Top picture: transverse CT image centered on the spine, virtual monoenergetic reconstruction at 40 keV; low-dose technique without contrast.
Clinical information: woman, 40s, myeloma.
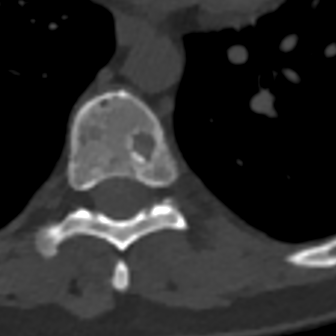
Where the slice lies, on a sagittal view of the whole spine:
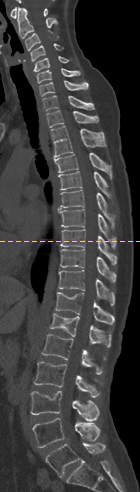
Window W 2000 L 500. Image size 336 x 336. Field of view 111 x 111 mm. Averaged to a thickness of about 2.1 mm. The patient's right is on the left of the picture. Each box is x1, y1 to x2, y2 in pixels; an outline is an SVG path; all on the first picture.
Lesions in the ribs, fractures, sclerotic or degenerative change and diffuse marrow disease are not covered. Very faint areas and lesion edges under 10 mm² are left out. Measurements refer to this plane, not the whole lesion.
Level: T9.
Lesions:
| Label | Size on this cut | Position |
|---|---|---|
| focal lytic lesion | 8 mm | x1=80 y1=126 x2=100 y2=144 |
| focal lytic lesion | 10 mm | x1=133 y1=132 x2=153 y2=160 |